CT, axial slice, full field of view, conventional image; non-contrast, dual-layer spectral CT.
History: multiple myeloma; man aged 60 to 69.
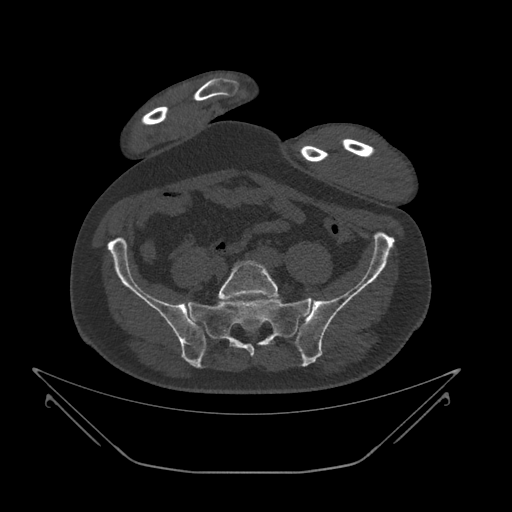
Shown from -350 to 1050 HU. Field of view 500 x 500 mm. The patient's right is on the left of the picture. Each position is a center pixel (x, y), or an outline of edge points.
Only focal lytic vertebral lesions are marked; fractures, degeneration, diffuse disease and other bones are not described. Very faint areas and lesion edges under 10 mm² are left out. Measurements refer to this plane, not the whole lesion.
The slice lies in the lumbar spine.
The slice passes through L5.
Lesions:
No lytic lesion is recorded on this cut.